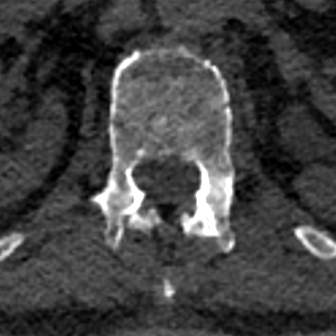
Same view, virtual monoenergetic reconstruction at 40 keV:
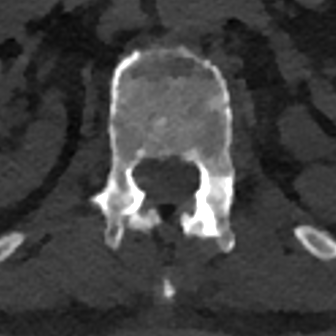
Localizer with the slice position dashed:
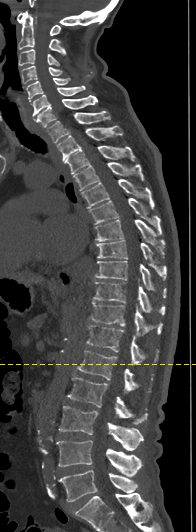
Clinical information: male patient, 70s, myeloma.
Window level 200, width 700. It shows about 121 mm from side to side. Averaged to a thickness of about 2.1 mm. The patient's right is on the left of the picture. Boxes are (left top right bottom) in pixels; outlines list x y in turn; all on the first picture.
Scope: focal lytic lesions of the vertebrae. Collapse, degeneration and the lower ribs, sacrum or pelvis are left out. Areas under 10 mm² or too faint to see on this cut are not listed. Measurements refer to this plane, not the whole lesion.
Top picture: spine CT, axial close-up, standard (polyenergetic) image; non-contrast, dual-layer spectral CT.
The slice cuts parts of T12 and L1.
L1 lies at (92 47 234 249).
Lesions:
Focal lytic lesion, 10 x 7 mm, seen as 2 separate areas, of which the first was measured, outline (173 58 187 58 193 61 192 73 188 76 173 78 165 67 167 62) and (202 71 212 78).
Total: one focal lytic lesion.